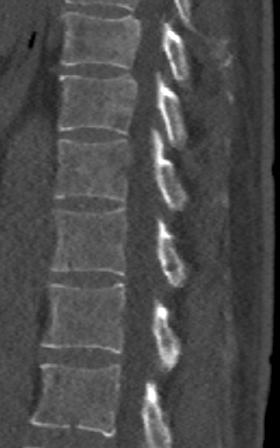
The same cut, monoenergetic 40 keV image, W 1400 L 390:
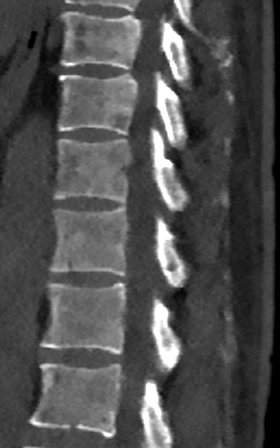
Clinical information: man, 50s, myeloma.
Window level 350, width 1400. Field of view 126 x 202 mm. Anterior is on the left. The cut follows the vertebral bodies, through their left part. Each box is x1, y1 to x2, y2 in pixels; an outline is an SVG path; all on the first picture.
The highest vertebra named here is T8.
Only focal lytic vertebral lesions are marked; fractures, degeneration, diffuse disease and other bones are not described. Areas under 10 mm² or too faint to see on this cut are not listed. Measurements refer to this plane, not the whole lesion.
Top picture: sagittal CT reformat of the spine, standard (polyenergetic) image; non-contrast, dual-layer spectral CT.
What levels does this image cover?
Vertebrae in view: T8 to L2.
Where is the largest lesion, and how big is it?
Osteolytic lesion, 11 mm, at x1=62 y1=156 x2=78 y2=178.
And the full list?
- Osteolytic lesion, 7 mm, at x1=74 y1=40 x2=84 y2=54.
- Osteolytic lesion, 6 mm, at x1=77 y1=24 x2=84 y2=35.
- Osteolytic lesion, 11 mm, at x1=62 y1=156 x2=78 y2=178.